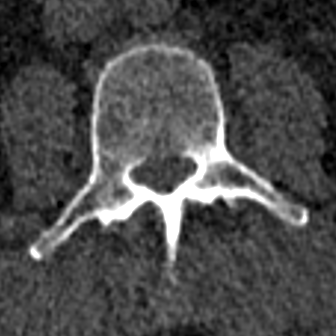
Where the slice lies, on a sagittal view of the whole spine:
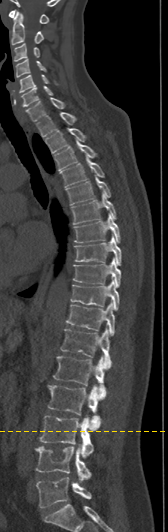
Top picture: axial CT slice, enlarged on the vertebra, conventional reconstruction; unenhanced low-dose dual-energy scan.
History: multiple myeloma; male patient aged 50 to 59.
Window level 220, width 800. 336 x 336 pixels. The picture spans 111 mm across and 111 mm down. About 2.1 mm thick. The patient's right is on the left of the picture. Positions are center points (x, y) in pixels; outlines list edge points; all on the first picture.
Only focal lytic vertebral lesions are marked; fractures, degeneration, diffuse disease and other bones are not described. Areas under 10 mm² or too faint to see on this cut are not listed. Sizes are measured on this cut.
The slice passes through L3.
Lesions:
Lytic lesion, 8 x 6 mm, at center (110, 127).
Total: one lytic lesion.